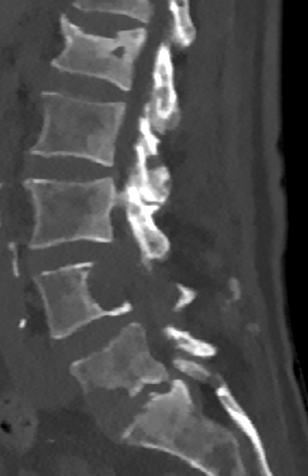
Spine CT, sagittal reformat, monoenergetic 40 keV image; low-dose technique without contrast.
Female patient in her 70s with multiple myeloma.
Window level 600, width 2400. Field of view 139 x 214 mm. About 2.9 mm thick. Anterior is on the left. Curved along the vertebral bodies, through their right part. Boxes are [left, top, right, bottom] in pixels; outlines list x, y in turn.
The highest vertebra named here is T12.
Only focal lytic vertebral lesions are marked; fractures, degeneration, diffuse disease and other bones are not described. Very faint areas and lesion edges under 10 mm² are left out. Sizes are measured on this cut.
Vertebrae in view: T12 to L5.
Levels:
T12: [73, 0, 195, 48]
L1: [52, 16, 179, 131]
L2: [31, 92, 169, 205]
L3: [24, 173, 169, 258]
L4: [34, 262, 238, 338]
L5: [70, 322, 214, 412]
Recorded lesions:
Lytic lesion, 0.6 x 0.4 cm, at [113, 47, 123, 57].
Lytic lesion, 2.1 x 1.3 cm, at [87, 265, 123, 309].
Lytic lesion, 1.8 x 1.0 cm, at [87, 384, 127, 405].
Lytic lesion, 0.7 x 0.5 cm, at [114, 356, 127, 367].